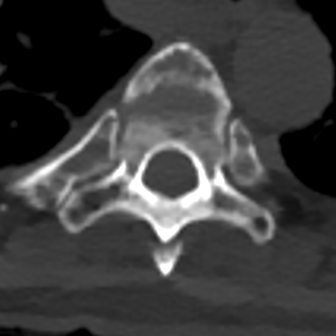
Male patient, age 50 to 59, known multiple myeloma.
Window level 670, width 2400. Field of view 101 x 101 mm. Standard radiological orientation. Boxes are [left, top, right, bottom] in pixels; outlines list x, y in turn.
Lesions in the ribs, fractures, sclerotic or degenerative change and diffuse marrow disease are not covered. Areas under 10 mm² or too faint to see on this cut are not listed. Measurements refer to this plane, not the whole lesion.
Axial CT slice, enlarged on the vertebra, virtual monoenergetic reconstruction at 40 keV; low-dose technique without contrast.
Thoracic spine.
Levels in the slice: T4 and T5.
Vertebra: [59, 109, 274, 241].
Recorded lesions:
- 1.0 x 0.6 cm focal lytic lesion, outline [176, 52, 185, 54, 184, 70, 177, 67, 155, 70, 156, 65, 171, 58].
- 0.4 x 0.3 cm focal lytic lesion, at [199, 119, 210, 130].